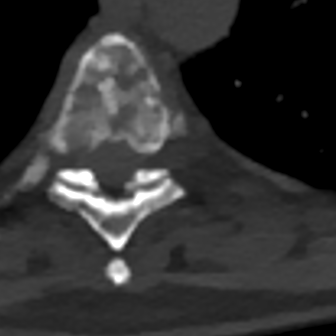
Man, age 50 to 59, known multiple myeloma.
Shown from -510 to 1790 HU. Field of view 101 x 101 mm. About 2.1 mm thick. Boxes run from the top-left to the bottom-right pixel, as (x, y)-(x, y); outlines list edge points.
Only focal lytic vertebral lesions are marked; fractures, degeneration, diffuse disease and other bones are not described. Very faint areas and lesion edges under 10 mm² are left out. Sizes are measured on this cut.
Axial CT slice, enlarged on the vertebra, 40 keV virtual monoenergetic image; non-contrast, dual-layer spectral CT.
The slice lies in the thoracic spine.
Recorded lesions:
| Label | Size on this cut | Position |
|---|---|---|
| focal osteolytic lesion | 9 x 6 mm | (74, 84)-(97, 110) |
| focal osteolytic lesion | 9 x 5 mm | (111, 104)-(135, 129) |
| focal osteolytic lesion | 10 x 8 mm | (115, 65)-(146, 90) |